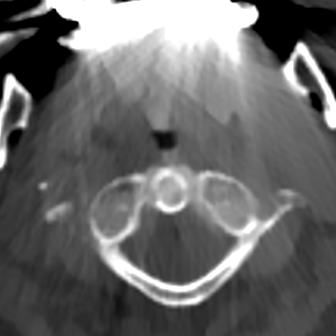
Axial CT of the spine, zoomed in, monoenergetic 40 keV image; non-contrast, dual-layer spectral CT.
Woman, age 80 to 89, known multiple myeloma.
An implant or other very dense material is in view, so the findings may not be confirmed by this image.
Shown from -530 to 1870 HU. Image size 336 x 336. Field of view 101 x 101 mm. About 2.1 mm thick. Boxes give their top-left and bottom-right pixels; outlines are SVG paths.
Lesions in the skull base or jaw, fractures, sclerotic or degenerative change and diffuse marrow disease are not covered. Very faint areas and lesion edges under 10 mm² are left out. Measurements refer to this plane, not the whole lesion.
Levels in the slice: C1 and C2.
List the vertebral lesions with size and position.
No lytic lesion was outlined on this cut.